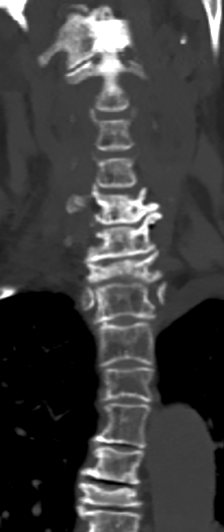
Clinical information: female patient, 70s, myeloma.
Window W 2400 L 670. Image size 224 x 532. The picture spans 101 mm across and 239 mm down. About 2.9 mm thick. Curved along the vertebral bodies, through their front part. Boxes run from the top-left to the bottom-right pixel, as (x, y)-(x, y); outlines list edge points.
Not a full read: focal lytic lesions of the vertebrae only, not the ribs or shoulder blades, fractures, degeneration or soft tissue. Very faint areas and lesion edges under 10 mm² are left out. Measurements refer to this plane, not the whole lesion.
Coronal reconstruction of a spine CT, monoenergetic 40 keV image; low-dose technique without contrast.
Vertebrae in view: C1 to T7.
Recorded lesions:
Focal osteolytic lesion, 5 mm, at (111, 209)-(118, 218). Focal osteolytic lesion, 8 mm, at (111, 238)-(127, 251). Focal osteolytic lesion, 10 mm, at (130, 289)-(146, 310). Focal osteolytic lesion, 10 mm, seen as 2 separate areas, of which the first was measured, (133, 334)-(148, 356) and (105, 342)-(127, 358). 17 mm focal osteolytic lesion, at (111, 374)-(145, 393). 17 mm focal osteolytic lesion, at (111, 407)-(141, 439). Focal osteolytic lesion, partly visible, at (113, 518)-(132, 531).
Summary: seven focal osteolytic lesions.